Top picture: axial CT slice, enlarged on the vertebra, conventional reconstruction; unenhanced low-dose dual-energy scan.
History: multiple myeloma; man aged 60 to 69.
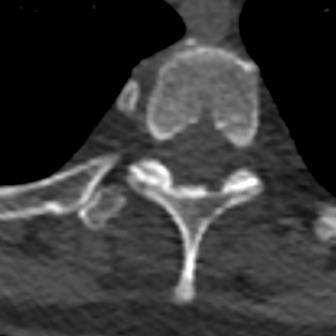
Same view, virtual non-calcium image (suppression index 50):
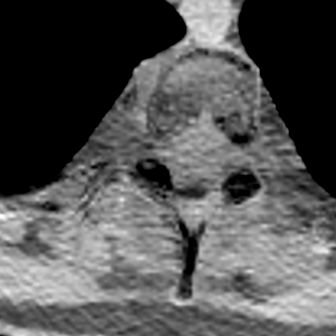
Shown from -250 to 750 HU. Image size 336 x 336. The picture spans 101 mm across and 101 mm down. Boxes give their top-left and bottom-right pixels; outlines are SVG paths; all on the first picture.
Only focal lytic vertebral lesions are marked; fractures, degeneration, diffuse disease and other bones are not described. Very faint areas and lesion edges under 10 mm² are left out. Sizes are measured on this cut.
Region: thoracic spine.
Vertebra: x1=127 y1=45 x2=262 y2=301.
Findings:
No focal lytic lesion is marked on this image.